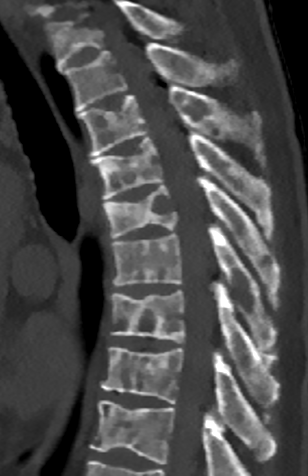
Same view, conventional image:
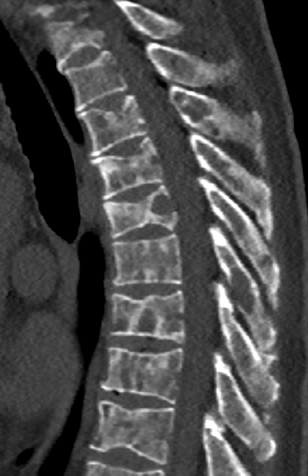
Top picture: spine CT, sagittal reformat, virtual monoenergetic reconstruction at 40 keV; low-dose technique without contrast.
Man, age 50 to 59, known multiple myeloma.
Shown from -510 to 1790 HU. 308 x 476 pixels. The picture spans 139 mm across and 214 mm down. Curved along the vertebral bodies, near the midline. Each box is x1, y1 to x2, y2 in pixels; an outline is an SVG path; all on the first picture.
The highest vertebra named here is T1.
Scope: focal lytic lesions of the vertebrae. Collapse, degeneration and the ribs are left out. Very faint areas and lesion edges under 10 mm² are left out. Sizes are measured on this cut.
The image shows T1 to T11.
Lesions:
- Lytic lesion, 18 by 9 mm, seen as 2 separate areas, of which the first was measured, outline M63 6L78 7L81 11L77 15L78 19H83L87 16L93 17L94 27L74 28L75 22L73 20L67 18L64 14L57 12L58 9Z and x1=43 y1=0 x2=66 y2=4.
- Lytic lesion, 10 by 6 mm, at x1=104 y1=61 x2=122 y2=73.
- Lytic lesion, 8 by 6 mm, seen as 2 separate areas, of which the first was measured, x1=98 y1=132 x2=113 y2=145 and x1=95 y1=116 x2=107 y2=127.
- Lytic lesion, 11 by 3 mm, at x1=128 y1=124 x2=151 y2=132.
- Lytic lesion, 11 by 7 mm, seen as 2 separate areas, of which the first was measured, x1=119 y1=160 x2=135 y2=182 and x1=110 y1=180 x2=120 y2=189.
- Lytic lesion, 11 by 9 mm, outline M158 195H164L174 201V209L169 216L155 213L151 209L154 200Z.
- Lytic lesion, 5 by 3 mm, at x1=156 y1=269 x2=163 y2=278.
- Lytic lesion, 14 by 9 mm, outline M239 284H246L248 286V290L252 296V307L250 310H246L237 304L230 296V288Z.
- Lytic lesion, 11 by 7 mm, seen as 3 separate areas, of which the first was measured, x1=138 y1=309 x2=153 y2=331, x1=110 y1=317 x2=126 y2=331 and x1=167 y1=322 x2=179 y2=331.
- Lytic lesion, 9 by 5 mm, seen as 2 separate areas, of which the first was measured, x1=121 y1=368 x2=131 y2=388 and x1=136 y1=373 x2=142 y2=389.
- Lytic lesion, 6 by 5 mm, at x1=115 y1=416 x2=126 y2=427.